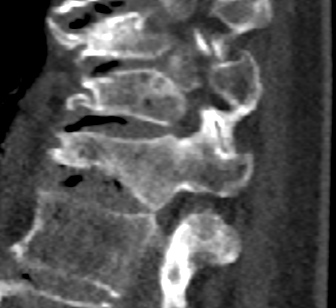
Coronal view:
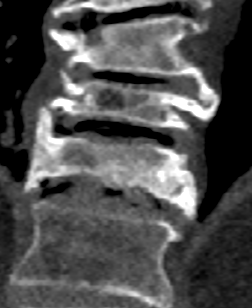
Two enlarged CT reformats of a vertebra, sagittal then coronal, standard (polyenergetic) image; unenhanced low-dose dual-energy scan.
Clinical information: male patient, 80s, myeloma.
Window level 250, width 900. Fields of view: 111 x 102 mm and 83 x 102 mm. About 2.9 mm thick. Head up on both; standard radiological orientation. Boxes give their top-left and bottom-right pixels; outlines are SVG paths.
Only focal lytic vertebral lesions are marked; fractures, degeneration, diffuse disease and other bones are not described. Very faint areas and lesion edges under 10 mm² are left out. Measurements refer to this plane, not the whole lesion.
Region: thoracic and lumbar spine.
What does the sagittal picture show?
1.2 x 0.7 cm focal osteolytic lesion, outline M130 76H137L133 93L134 102L132 104L112 102L111 100L117 97L116 89L120 87L119 83Z; mean about 120 HU.
0.6 x 0.4 cm focal osteolytic lesion, at x1=85 y1=143 x2=97 y2=158.
Partly shown focal osteolytic lesion, at x1=2 y1=296 x2=21 y2=307.
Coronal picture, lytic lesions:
- 0.5 x 0.3 cm focal osteolytic lesion, at x1=87 y1=35 x2=101 y2=44.
- 1.0 x 0.6 cm focal osteolytic lesion, outline M103 89L117 91L124 101V107L105 108L100 105L99 92Z; mean about -20 HU.
- 1.0 x 0.5 cm focal osteolytic lesion, outline M73 149L83 150L94 160V164L91 166L76 164L72 157L67 158L66 154Z.
- 1.2 x 0.6 cm focal osteolytic lesion, outline M53 245H58L59 252L56 261L60 275L55 279L49 275L48 264L42 254L43 246Z; mean about 0 HU.
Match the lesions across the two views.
The lesion at x1=111 y1=76 x2=137 y2=104 (sagittal) is the one at x1=99 y1=89 x2=124 y2=108 (coronal): 9 mm front to back, 8 mm side to side, 9 mm tall.
The lesion at x1=85 y1=143 x2=97 y2=158 (sagittal) is the one at x1=66 y1=149 x2=95 y2=166 (coronal): 4 mm front to back, 10 mm side to side, 6 mm tall.